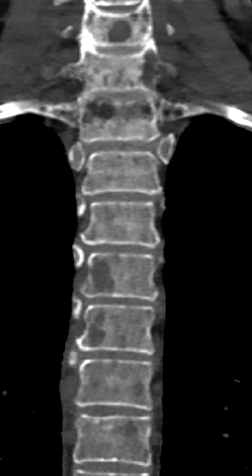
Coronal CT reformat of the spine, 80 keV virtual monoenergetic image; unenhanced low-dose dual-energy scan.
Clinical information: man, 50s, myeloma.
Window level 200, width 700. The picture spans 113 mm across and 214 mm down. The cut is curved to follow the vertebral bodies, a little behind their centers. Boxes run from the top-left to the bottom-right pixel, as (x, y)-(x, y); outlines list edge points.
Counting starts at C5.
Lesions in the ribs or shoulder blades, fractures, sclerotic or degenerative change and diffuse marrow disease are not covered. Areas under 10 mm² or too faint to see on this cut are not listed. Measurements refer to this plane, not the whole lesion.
The image shows C5 to T8.
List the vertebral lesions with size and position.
| Label | Size on this cut | Position |
|---|---|---|
| focal lytic lesion | 12 mm | (108, 20)-(131, 42) |
| focal lytic lesion | 16 mm | (140, 52)-(159, 87) |
| focal lytic lesion | 16 mm | (82, 99)-(114, 125) |
| focal lytic lesion | 12 mm | (127, 104)-(152, 115) |
| focal lytic lesion | 6 mm | (86, 229)-(97, 239) |
| focal lytic lesion | 16 mm | (90, 260)-(113, 292) |
| focal lytic lesion | 15 mm | (88, 312)-(104, 344) |
| focal lytic lesion | 6 mm | (134, 382)-(143, 395) |
| focal lytic lesion | 9 mm | (118, 421)-(136, 436) |